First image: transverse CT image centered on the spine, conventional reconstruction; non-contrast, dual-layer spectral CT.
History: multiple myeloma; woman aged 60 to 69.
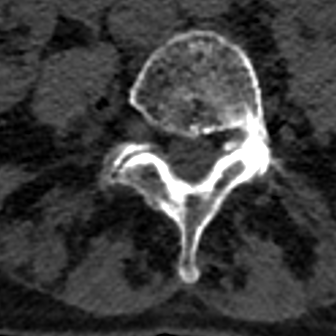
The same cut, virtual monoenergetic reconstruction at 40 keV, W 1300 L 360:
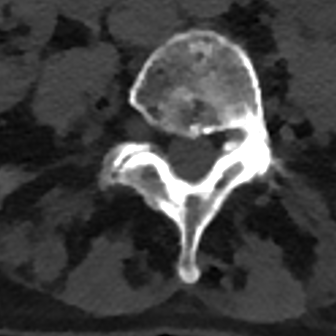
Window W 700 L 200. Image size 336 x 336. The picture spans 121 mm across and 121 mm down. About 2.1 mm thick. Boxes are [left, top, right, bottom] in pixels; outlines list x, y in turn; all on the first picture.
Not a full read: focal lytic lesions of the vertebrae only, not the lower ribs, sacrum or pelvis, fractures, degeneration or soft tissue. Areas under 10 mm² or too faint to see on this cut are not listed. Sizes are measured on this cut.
Lumbar spine.
The vertebra's cross-section is at [120, 31, 270, 282].
Recorded lesions:
| Finding | Size | Location |
|---|---|---|
| focal osteolytic lesion | 15 x 10 mm | seen as 2 separate areas, of which the first was measured, outline [194, 99, 208, 102, 216, 110, 219, 124, 211, 125, 209, 113, 200, 111, 193, 118, 194, 122, 189, 127, 185, 127, 179, 117, 179, 112, 186, 107, 193, 108] and [147, 107, 161, 119] |